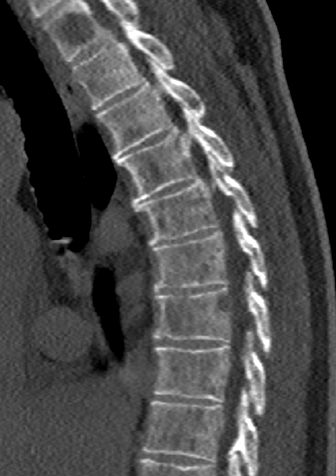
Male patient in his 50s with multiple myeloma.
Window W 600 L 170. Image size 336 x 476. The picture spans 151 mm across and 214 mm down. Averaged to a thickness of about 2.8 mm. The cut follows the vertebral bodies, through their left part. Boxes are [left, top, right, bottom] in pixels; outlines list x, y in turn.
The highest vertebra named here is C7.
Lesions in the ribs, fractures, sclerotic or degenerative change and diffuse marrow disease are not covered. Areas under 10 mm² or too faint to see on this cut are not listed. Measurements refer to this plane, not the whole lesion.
Sagittal CT reformat of the spine, 120 keV virtual monoenergetic image; low-dose technique without contrast.
Vertebrae in view: C7 to T10.
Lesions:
16 mm focal osteolytic lesion, at [62, 14, 92, 44].
14 mm focal osteolytic lesion, at [140, 161, 164, 192].
5 mm focal osteolytic lesion, at [182, 161, 190, 170].
13 mm focal osteolytic lesion, at [165, 304, 178, 332].
7 mm focal osteolytic lesion, at [218, 295, 227, 309].
7 mm focal osteolytic lesion, at [171, 435, 180, 449].
6 mm focal osteolytic lesion, at [188, 439, 195, 449].